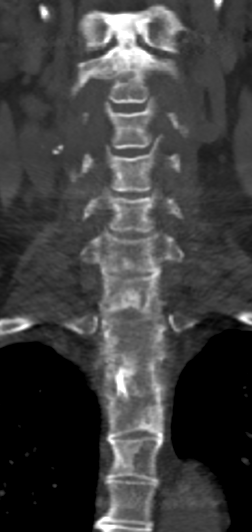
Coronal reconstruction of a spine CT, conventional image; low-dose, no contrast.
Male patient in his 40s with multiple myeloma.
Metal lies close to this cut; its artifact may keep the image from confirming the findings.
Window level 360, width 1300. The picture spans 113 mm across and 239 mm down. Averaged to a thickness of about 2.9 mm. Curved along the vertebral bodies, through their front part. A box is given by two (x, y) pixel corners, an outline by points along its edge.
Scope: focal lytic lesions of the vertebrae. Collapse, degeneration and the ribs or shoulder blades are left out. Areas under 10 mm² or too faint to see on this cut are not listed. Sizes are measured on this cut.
Levels shown: C1 to T6.
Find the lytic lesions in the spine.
Lytic lesion, 7 by 4 mm, at (121, 71)-(133, 82). Lytic lesion, 8 by 5 mm, at (135, 449)-(149, 461).
In all, two lytic lesions on this image.